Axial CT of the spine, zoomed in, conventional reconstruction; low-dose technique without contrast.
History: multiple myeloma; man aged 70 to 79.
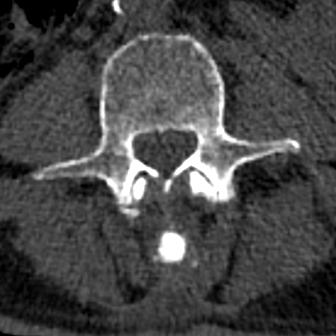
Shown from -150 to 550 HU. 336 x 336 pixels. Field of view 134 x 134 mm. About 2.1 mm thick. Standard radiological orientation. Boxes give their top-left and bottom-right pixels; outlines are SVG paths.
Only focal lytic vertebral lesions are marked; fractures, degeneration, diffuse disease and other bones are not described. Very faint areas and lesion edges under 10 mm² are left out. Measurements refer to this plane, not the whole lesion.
The slice lies in the lumbar spine.
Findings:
No focal lytic lesion is marked on this image.